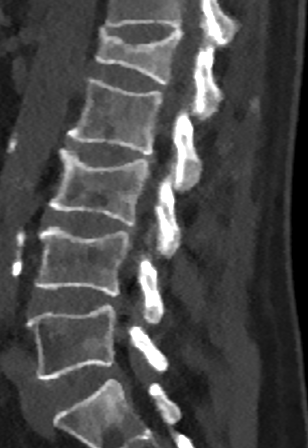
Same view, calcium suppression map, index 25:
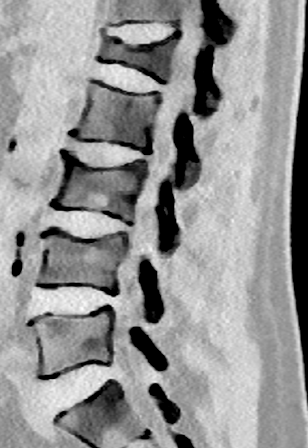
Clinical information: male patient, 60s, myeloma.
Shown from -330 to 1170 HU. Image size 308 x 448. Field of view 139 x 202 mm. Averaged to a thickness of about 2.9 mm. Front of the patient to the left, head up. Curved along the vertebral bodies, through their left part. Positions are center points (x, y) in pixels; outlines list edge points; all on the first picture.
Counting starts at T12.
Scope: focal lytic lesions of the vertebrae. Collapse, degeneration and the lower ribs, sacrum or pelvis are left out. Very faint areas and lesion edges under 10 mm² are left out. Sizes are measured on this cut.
Top picture: sagittal CT reformat of the spine, 40 keV virtual monoenergetic image; low-dose technique without contrast.
Vertebrae in view: T12 to L5.
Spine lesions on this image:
6 x 4 mm focal osteolytic lesion, at center (109, 132). Focal osteolytic lesion, 10 x 5 mm, seen as 2 separate areas, of which the first was measured, center (76, 192) and center (98, 198). Focal osteolytic lesion, 7 x 5 mm, at center (93, 254).
Total: three focal osteolytic lesions. The largest measures 10 x 5 mm.